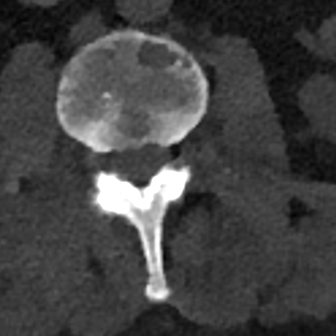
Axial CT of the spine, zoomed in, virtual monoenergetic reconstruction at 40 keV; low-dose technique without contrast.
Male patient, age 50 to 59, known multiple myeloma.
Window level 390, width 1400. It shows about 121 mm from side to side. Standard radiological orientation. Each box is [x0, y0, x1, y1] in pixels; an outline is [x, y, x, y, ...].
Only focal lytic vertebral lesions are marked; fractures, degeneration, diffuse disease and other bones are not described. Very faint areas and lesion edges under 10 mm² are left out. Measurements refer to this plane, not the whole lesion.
Lumbar spine.
The vertebra's cross-section is at [57, 33, 207, 297].
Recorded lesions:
- Focal osteolytic lesion, 15 x 9 mm, at [137, 41, 178, 67].